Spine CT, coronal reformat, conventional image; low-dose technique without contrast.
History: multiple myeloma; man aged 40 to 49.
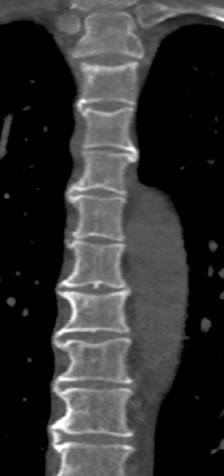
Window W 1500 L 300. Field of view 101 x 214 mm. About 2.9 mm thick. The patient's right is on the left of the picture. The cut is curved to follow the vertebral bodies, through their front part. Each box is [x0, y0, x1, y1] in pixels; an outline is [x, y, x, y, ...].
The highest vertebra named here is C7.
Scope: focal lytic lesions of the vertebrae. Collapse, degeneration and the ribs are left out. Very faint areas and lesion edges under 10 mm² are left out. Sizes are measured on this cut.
The image shows C7 to T10.
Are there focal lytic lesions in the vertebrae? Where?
- 6 x 4 mm focal osteolytic lesion, at [127, 38, 136, 49].
- 7 x 5 mm focal osteolytic lesion, at [84, 348, 98, 358].
- 5 x 3 mm focal osteolytic lesion, at [106, 348, 115, 356].
- 9 x 6 mm focal osteolytic lesion, at [88, 397, 108, 411].
- 6 x 4 mm focal osteolytic lesion, at [88, 416, 98, 429].